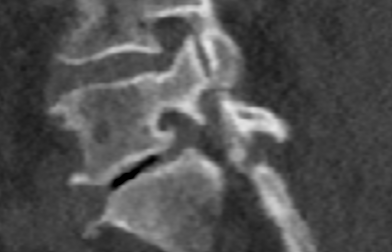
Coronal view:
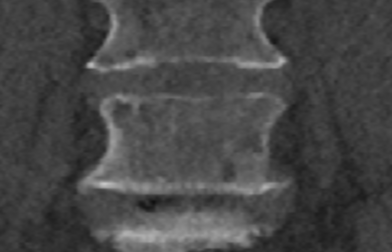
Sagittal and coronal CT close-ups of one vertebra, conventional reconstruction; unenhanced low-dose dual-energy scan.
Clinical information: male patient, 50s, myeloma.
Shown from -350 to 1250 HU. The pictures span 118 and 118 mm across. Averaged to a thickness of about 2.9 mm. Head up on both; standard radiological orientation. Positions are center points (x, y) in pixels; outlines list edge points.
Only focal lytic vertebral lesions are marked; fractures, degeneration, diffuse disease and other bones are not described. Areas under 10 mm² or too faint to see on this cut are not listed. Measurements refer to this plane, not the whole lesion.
Region: lumbar spine.
Centered on L5. Neighbors in view: L4.
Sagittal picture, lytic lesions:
0.6 x 0.5 cm lytic lesion, at center (99, 132).
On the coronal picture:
Lytic lesion, partly visible, at center (148, 13). 0.5 x 0.4 cm lytic lesion, at center (120, 110). 0.6 x 0.5 cm lytic lesion, at center (252, 142).
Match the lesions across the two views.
Sagittal center (99, 132) matches coronal center (252, 142); AP 5 mm, transverse 6 mm, craniocaudal 6 mm.